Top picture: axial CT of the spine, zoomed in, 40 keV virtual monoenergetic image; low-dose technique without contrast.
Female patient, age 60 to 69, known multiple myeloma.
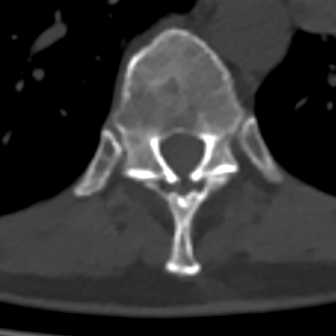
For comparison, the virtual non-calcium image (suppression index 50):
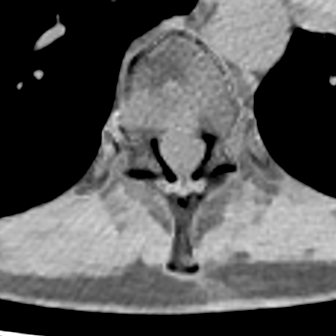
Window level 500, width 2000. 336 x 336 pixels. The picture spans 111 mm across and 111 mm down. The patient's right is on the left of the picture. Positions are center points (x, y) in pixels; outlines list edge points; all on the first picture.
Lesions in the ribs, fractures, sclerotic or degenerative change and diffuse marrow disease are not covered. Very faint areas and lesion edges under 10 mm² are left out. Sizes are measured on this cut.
The slice lies in the thoracic spine.
The slice cuts parts of T10 and T11.
Lesions:
- Focal lytic lesion, 6 x 5 mm, at center (169, 85).